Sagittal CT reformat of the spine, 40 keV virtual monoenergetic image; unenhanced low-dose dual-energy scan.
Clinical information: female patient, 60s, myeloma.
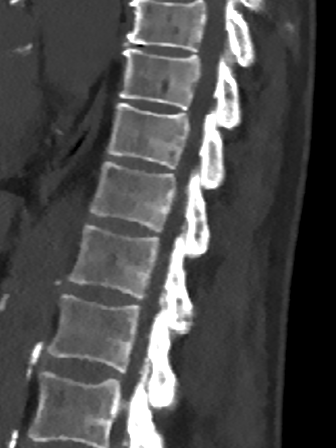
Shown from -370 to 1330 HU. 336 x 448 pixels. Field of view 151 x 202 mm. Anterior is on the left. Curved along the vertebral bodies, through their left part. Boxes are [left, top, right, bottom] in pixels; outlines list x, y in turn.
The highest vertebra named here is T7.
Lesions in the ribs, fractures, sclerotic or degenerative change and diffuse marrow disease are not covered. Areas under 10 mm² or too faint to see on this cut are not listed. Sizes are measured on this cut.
Levels shown: T7 to L2.
Findings:
Focal osteolytic lesion, 6 x 2 mm, at [162, 79, 167, 92]. 8 x 4 mm focal osteolytic lesion, at [53, 391, 65, 406].
In all, two focal osteolytic lesions on this image.